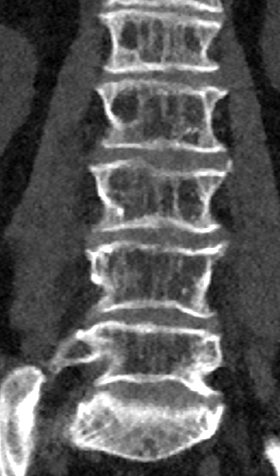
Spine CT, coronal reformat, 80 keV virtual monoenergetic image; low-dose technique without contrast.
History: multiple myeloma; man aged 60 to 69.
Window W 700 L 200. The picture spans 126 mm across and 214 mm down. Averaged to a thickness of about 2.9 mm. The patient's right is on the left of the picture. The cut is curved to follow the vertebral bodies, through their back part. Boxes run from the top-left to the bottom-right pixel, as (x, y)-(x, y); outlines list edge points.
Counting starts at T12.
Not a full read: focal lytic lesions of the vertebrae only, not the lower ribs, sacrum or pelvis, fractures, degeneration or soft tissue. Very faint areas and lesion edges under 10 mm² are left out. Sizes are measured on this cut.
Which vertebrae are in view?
Levels shown: T12 to L5.
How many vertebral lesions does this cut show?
Eight focal osteolytic lesions.
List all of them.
Focal osteolytic lesion, 13 x 8 mm, seen as 2 separate areas, of which the first was measured, (121, 21)-(138, 48) and (140, 22)-(147, 37).
Focal osteolytic lesion, 10 x 6 mm, at (185, 30)-(199, 50).
Focal osteolytic lesion, 14 x 12 mm, at (111, 91)-(136, 121).
Focal osteolytic lesion, 20 x 12 mm, seen as 3 separate areas, of which the first was measured, (144, 97)-(171, 139), (185, 96)-(201, 126) and (183, 133)-(197, 144).
Focal osteolytic lesion, 19 x 10 mm, seen as 3 separate areas, of which the first was measured, (178, 178)-(199, 219), (161, 184)-(173, 211) and (145, 192)-(156, 211).
Focal osteolytic lesion, 23 x 18 mm, seen as 3 separate areas, of which the first was measured, outline (136, 249) (151, 252) (152, 254) (164, 253) (167, 256) (166, 262) (162, 263) (151, 275) (151, 291) (149, 297) (139, 294) (137, 281) (141, 278) (141, 273) (132, 267) (126, 259) (126, 254), (167, 257)-(203, 304) and (109, 253)-(116, 267).
Focal osteolytic lesion, 22 x 16 mm, at (124, 333)-(162, 372).
Focal osteolytic lesion, 11 x 7 mm, at (174, 335)-(190, 356).